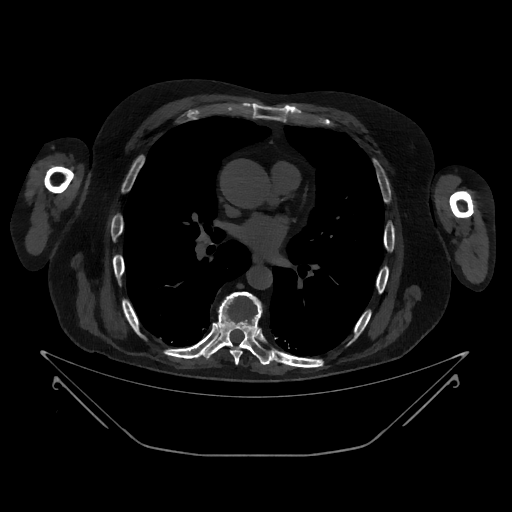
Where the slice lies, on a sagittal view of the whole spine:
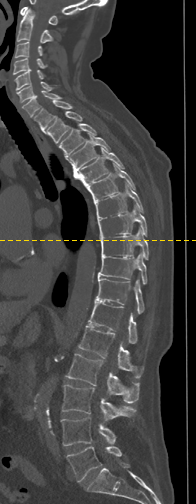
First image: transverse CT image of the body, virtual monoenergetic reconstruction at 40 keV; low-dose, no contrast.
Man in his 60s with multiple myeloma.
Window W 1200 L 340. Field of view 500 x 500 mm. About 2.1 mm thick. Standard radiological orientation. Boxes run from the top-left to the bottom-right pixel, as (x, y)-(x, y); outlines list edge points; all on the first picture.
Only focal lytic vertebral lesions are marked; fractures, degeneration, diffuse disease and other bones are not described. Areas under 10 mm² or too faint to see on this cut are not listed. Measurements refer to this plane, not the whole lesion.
The slice cuts parts of T8 and T9.
Lesions:
| Label | Size on this cut | Position |
|---|---|---|
| focal osteolytic lesion | 31 by 28 mm | outline (238, 296) (246, 296) (256, 306) (257, 313) (251, 319) (251, 324) (249, 324) (246, 318) (236, 323) (231, 320) (230, 316) (228, 315) (227, 310) (229, 307) (227, 305) (229, 305) (234, 298) |